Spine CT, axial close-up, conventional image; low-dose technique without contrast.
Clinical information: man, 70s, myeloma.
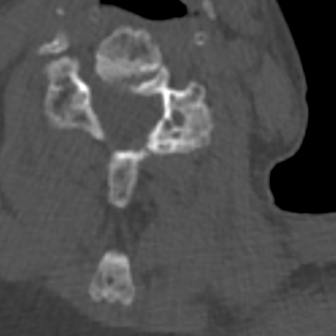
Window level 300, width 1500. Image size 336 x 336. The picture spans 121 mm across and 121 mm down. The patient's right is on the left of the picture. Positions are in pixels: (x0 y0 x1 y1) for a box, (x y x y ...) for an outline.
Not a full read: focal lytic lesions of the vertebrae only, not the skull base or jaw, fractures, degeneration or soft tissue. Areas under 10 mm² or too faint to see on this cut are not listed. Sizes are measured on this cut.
The slice lies in the cervical spine.
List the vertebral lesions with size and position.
Osteolytic lesion, 0.6 x 0.4 cm, at (130 44 147 57). 0.8 x 0.3 cm osteolytic lesion, at (54 91 69 108).
Total: two osteolytic lesions.